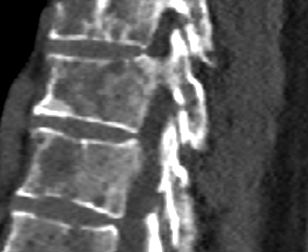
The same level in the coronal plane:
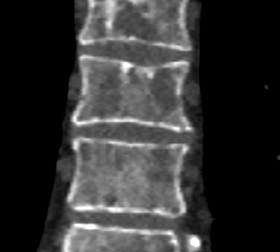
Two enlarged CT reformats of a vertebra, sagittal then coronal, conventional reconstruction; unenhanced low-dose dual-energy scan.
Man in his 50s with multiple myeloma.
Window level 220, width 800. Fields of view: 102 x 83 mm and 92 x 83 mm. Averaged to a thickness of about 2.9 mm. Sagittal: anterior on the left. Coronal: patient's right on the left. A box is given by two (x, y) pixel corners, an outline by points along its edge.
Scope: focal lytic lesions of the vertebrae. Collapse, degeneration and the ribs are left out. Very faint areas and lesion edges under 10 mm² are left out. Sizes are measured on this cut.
The pictures show the thoracic spine.
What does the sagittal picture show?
[{"label": "focal osteolytic lesion", "size": "partly visible", "location": "seen as 2 separate areas, (58, 0)-(92, 34) and (108, 0)-(127, 17)", "density": "attenuation near 70 HU"},
{"label": "focal osteolytic lesion", "size": "25 mm", "location": "outline (70, 62) (79, 62) (83, 70) (124, 66) (123, 72) (107, 73) (104, 76) (103, 86) (97, 90) (106, 98) (103, 115) (94, 112) (96, 105) (82, 93) (90, 87) (82, 81) (74, 83) (69, 88) (69, 93) (83, 105) (82, 113) (78, 113) (70, 103) (55, 96) (56, 83) (71, 71) (64, 66)", "density": "attenuation near 80 HU"},
{"label": "focal osteolytic lesion", "size": "21 mm", "location": "(37, 138)-(80, 192)", "density": "attenuation near 60 HU"},
{"label": "focal osteolytic lesion", "size": "4 mm", "location": "(93, 195)-(104, 205)"},
{"label": "focal osteolytic lesion", "size": "partly visible", "location": "(61, 229)-(93, 251)", "density": "attenuation near 60 HU"}]
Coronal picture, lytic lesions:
[{"label": "focal osteolytic lesion", "size": "partly visible", "location": "seen as 2 separate areas, (115, 0)-(158, 41) and (94, 19)-(103, 37)", "density": "attenuation near 60 HU"},
{"label": "focal osteolytic lesion", "size": "4 mm", "location": "(168, 5)-(176, 17)"},
{"label": "focal osteolytic lesion", "size": "15 mm", "location": "seen as 2 separate areas, of which the first was measured, (148, 67)-(179, 111) and (92, 69)-(120, 115)", "density": "attenuation near 60 HU"},
{"label": "focal osteolytic lesion", "size": "5 mm", "location": "(80, 144)-(87, 158)"},
{"label": "focal osteolytic lesion", "size": "5 mm", "location": "(103, 195)-(117, 205)"},
{"label": "focal osteolytic lesion", "size": "12 mm", "location": "(148, 149)-(172, 181)", "density": "attenuation near 70 HU"},
{"label": "focal osteolytic lesion", "size": "partly visible", "location": "(157, 237)-(173, 251)"}]
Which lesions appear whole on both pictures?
Sagittal (93, 195)-(104, 205) matches coronal (103, 195)-(117, 205); AP 4 mm, transverse 5 mm, craniocaudal 3 mm.